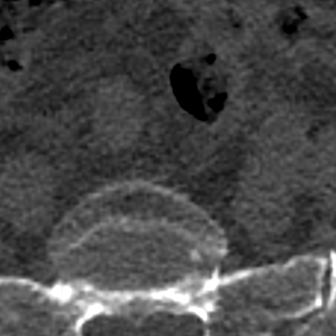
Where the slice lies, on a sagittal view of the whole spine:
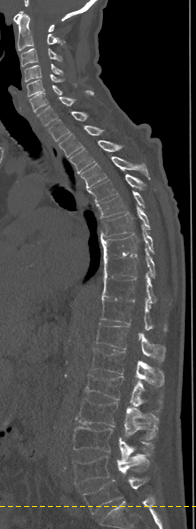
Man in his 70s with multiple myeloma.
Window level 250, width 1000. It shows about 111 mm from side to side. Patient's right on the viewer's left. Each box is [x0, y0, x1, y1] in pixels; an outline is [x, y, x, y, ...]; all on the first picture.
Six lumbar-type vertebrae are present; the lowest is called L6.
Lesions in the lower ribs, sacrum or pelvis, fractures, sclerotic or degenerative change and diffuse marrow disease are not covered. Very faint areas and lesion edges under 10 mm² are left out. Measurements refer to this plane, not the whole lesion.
First image: axial CT slice, enlarged on the vertebra, conventional reconstruction; unenhanced low-dose dual-energy scan.
This is L6.
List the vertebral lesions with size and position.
Focal lytic lesion, 25 by 9 mm, at [109, 190, 181, 219].
In all, one focal lytic lesion on this image.